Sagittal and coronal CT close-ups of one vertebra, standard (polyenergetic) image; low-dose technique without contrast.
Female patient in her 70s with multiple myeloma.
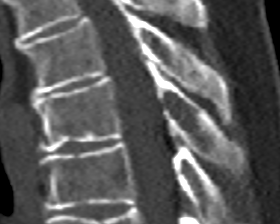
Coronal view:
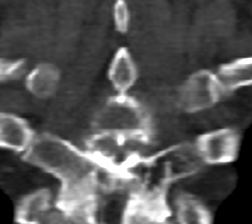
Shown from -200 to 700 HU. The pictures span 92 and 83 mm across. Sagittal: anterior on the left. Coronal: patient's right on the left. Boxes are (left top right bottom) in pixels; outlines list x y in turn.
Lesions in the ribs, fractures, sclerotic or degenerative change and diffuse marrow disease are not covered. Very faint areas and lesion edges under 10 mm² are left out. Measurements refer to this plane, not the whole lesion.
Thoracic spine.
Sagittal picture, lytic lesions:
- 0.6 x 0.4 cm focal lytic lesion, at (63 123 77 135).
- 1.7 x 0.7 cm focal lytic lesion, outline (167 92 175 95 193 109 191 113 198 127 197 131 185 130 181 126 181 121 173 117 163 102 163 95).
- 0.5 x 0.4 cm focal lytic lesion, at (111 166 124 179).
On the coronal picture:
- 1.2 x 0.8 cm focal lytic lesion, at (99 105 135 128).
- 1.0 x 0.7 cm focal lytic lesion, at (141 157 167 183).
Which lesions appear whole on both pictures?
Sagittal (163 92 198 131) matches coronal (99 105 135 128); AP 12 mm, transverse 12 mm, craniocaudal 13 mm.